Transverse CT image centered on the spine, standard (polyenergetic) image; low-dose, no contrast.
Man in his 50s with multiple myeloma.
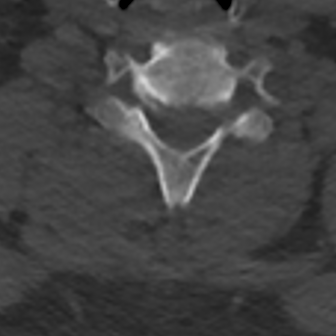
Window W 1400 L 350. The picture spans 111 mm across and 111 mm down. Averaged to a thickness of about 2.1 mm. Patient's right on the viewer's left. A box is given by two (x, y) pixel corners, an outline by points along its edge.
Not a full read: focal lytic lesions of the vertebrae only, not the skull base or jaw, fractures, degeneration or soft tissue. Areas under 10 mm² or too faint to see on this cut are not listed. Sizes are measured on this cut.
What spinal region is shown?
The slice lies in the cervical spine.
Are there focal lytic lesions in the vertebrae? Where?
No focal lytic lesion is marked on this image.